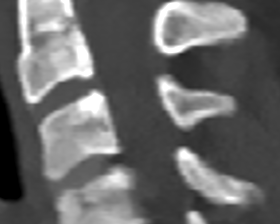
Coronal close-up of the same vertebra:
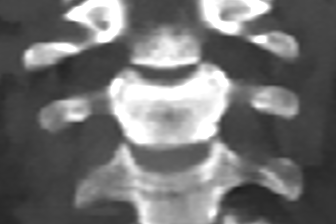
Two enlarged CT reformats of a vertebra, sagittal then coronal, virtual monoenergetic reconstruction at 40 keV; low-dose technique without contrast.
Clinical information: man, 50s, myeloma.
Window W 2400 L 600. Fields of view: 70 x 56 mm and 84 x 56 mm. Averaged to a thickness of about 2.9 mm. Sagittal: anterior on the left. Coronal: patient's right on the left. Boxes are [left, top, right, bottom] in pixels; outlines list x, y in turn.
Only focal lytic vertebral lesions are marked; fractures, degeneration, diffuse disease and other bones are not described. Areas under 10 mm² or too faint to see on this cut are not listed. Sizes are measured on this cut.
Cervical spine.
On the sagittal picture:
No lytic lesion was outlined on this cut.
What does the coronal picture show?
No lytic lesion was outlined on this cut.